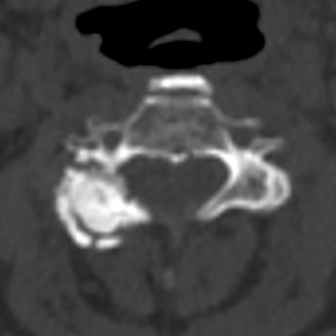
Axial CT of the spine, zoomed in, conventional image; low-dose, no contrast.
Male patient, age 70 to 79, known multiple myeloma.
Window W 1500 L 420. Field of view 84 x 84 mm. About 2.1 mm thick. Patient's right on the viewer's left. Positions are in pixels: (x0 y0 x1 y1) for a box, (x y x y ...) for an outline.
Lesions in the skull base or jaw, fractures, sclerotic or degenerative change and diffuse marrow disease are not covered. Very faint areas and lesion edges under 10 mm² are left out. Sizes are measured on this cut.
The slice lies in the cervical spine.
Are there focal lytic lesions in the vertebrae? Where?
No lytic lesion is recorded on this cut.